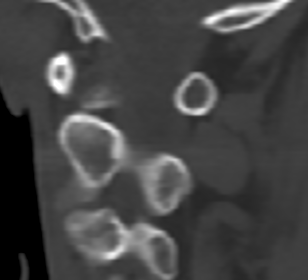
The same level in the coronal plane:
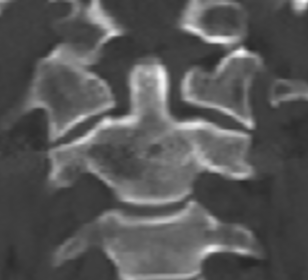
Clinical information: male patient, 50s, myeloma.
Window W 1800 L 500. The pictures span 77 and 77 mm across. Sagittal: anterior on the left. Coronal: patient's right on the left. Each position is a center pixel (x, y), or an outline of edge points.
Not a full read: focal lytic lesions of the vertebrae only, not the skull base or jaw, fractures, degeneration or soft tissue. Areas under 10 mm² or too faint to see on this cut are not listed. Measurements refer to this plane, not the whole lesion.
Spine CT, one level in sagittal and coronal reformats, conventional image; unenhanced low-dose dual-energy scan.
Cervical spine.
The pictures are centered on C2. Also in view: C1 and C3.
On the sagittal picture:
- 7 mm osteolytic lesion, outline (97, 146) (106, 148) (111, 162) (100, 172) (83, 161) (85, 152).
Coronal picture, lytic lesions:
13 mm osteolytic lesion, outline (107, 145) (116, 152) (120, 145) (129, 150) (130, 159) (137, 165) (134, 178) (117, 175) (101, 158) (92, 154) (93, 147); about 80 HU inside.
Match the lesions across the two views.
The lesion at center (97, 159) (sagittal) is the one at center (114, 162) (coronal).